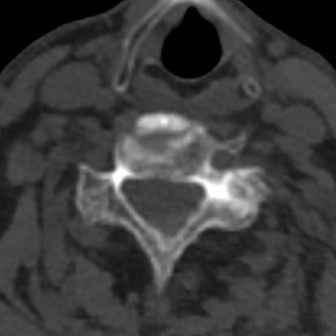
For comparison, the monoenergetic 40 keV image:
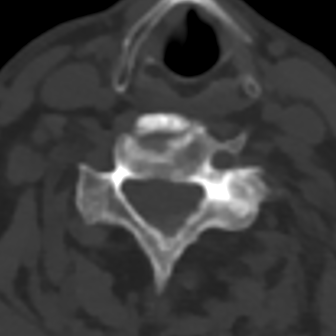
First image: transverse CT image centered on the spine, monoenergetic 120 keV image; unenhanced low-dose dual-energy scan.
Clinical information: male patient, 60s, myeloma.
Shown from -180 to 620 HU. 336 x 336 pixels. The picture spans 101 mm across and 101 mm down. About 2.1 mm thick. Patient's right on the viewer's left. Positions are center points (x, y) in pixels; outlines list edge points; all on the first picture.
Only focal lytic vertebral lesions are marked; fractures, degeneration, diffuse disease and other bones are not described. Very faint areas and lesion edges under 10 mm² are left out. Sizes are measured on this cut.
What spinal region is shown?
Region: cervical spine.
The slice cuts parts of C5, C6 and C7.
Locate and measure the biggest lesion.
No lytic lesion is recorded on this cut.